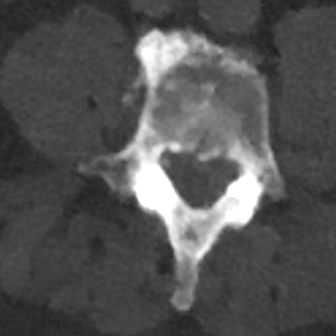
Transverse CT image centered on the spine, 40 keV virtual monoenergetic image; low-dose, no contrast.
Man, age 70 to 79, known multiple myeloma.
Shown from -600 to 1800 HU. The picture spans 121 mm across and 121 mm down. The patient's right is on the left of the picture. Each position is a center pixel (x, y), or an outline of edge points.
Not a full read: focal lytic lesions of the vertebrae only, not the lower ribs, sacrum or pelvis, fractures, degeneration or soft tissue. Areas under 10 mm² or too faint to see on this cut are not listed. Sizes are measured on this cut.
Lumbar spine.
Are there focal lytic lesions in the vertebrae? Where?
[{"label": "focal lytic lesion", "size": "16 by 5 mm", "location": "center (203, 74)"},
{"label": "focal lytic lesion", "size": "8 by 3 mm", "location": "center (202, 141)"}]